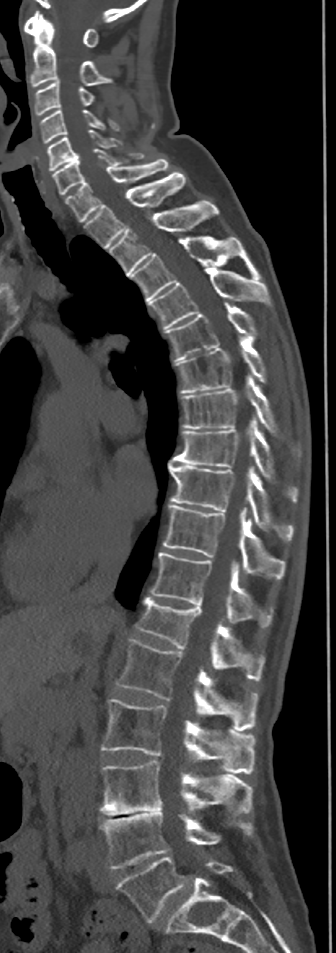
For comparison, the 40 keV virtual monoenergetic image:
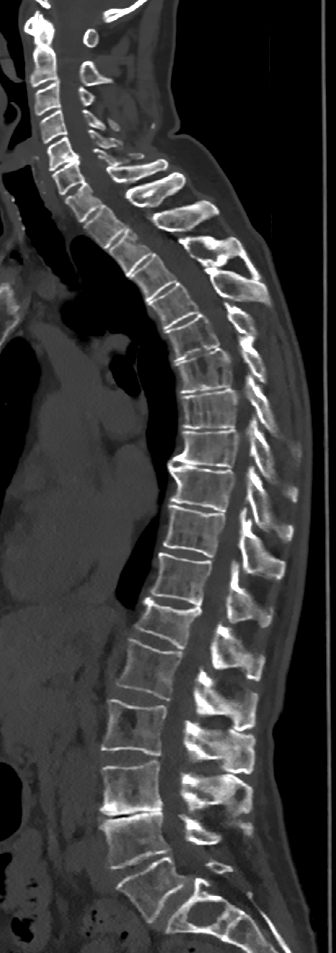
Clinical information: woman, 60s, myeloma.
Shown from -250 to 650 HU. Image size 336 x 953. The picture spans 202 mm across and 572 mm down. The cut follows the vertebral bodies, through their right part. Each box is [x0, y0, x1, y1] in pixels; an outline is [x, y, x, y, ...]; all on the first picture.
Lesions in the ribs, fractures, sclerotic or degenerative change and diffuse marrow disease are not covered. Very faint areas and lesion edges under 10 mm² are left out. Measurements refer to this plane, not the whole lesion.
Top picture: sagittal reconstruction of a spine CT, monoenergetic 80 keV image; low-dose technique without contrast.
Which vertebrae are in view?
The image shows C1 to L5.
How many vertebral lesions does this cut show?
17 osteolytic lesions.
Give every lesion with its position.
Osteolytic lesion, 7 by 5 mm, at [59, 177, 68, 187].
Osteolytic lesion, 6 by 4 mm, at [90, 224, 97, 232].
Osteolytic lesion, 16 by 8 mm, at [191, 242, 214, 258].
Osteolytic lesion, 12 by 5 mm, seen as 2 separate areas, of which the first was measured, [183, 341, 201, 350] and [196, 324, 208, 340].
Osteolytic lesion, 11 by 6 mm, seen as 2 separate areas, of which the first was measured, [197, 357, 206, 374] and [190, 367, 195, 377].
Osteolytic lesion, 6 by 3 mm, at [217, 367, 221, 377].
Osteolytic lesion, 14 by 6 mm, seen as 2 separate areas, of which the first was measured, [188, 401, 198, 424] and [202, 403, 206, 421].
Osteolytic lesion, 11 by 5 mm, at [194, 439, 202, 456].
Osteolytic lesion, 12 by 6 mm, seen as 3 separate areas, of which the first was measured, [209, 474, 219, 494], [187, 478, 197, 490] and [202, 486, 208, 494].
Osteolytic lesion, 5 by 3 mm, at [197, 537, 202, 544].
Osteolytic lesion, 20 by 7 mm, at [159, 561, 177, 591].
Osteolytic lesion, 8 by 6 mm, seen as 2 separate areas, of which the first was measured, [141, 670, 154, 680] and [151, 679, 155, 689].
Osteolytic lesion, 19 by 11 mm, at [119, 709, 136, 738].
Osteolytic lesion, 12 by 5 mm, at [126, 770, 137, 788].
Osteolytic lesion, 8 by 6 mm, at [235, 789, 245, 800].
Osteolytic lesion, 7 by 4 mm, at [137, 845, 145, 852].
Osteolytic lesion, 6 by 3 mm, at [145, 879, 152, 886].